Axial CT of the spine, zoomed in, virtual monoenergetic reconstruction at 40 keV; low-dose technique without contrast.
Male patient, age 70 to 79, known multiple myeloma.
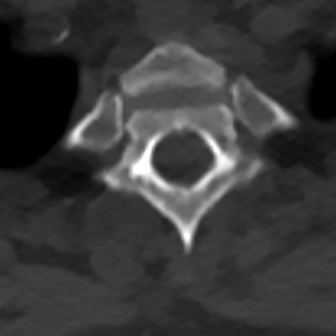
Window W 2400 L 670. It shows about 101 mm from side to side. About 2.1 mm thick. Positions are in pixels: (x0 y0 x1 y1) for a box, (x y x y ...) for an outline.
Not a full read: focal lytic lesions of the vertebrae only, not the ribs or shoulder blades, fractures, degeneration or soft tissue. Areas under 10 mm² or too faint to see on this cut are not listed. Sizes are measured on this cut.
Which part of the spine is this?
Region: thoracic spine.
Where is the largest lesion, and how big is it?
No focal lytic lesion is marked on this image.